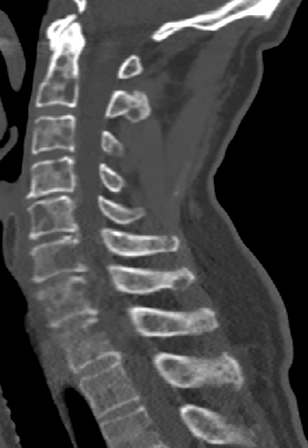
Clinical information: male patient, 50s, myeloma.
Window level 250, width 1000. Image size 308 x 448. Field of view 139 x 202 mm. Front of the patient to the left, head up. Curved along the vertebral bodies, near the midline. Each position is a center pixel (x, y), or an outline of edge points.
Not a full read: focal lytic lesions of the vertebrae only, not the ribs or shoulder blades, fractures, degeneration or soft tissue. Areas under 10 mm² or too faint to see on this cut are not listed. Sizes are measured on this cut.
Sagittal reconstruction of a spine CT, 120 keV virtual monoenergetic image; low-dose technique without contrast.
The image shows C1 to T3.
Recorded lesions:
Focal osteolytic lesion, 15 x 9 mm, outline (54, 71) (59, 71) (60, 75) (65, 80) (72, 79) (74, 81) (73, 97) (71, 100) (68, 100) (64, 95) (59, 93) (65, 90) (66, 84) (52, 78) (54, 76). Focal osteolytic lesion, 6 x 2 mm, at center (60, 140). 5 x 4 mm focal osteolytic lesion, at center (58, 166). 13 x 7 mm focal osteolytic lesion, at center (43, 216). 16 x 10 mm focal osteolytic lesion, at center (61, 258). 6 x 4 mm focal osteolytic lesion, at center (47, 302). 6 x 3 mm focal osteolytic lesion, at center (67, 307). Focal osteolytic lesion, 9 x 5 mm, at center (80, 290). Focal osteolytic lesion, 4 x 3 mm, at center (93, 328).
Summary: nine focal osteolytic lesions.